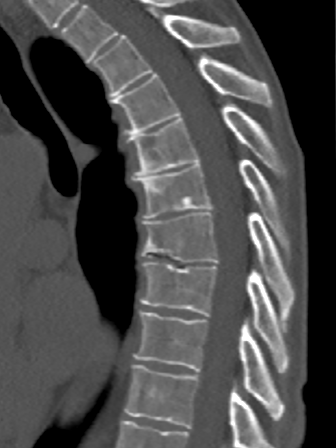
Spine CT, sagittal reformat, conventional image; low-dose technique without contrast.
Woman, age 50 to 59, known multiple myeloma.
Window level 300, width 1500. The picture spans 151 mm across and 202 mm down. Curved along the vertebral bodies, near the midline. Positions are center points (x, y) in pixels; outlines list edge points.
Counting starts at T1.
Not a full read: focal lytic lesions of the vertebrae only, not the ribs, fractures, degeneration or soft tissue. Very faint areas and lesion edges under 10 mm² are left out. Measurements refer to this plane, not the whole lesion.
The image shows T1 to T11.
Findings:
0.6 x 0.5 cm lytic lesion, seen as 2 separate areas, of which the first was measured, center (148, 142) and center (153, 154). 0.6 x 0.2 cm lytic lesion, at center (157, 234). Lytic lesion, 0.7 x 0.4 cm, at center (168, 288). 1.0 x 0.8 cm lytic lesion, at center (163, 338); about 110 HU inside.
In all, four lytic lesions on this image. Largest: 1.0 x 0.8 cm.